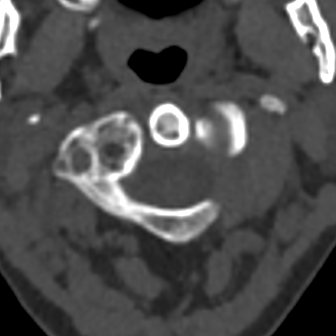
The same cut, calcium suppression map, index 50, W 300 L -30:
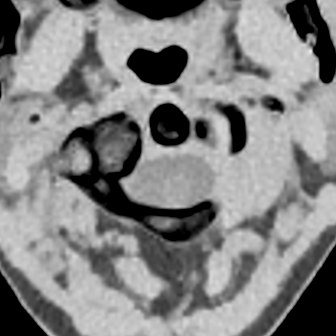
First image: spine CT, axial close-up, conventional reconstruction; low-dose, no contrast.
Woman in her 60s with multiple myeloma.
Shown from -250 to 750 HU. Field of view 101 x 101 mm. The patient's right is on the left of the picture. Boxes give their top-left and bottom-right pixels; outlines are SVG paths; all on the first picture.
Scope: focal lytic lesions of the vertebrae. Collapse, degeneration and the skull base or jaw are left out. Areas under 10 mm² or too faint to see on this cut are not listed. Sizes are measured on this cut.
The slice cuts parts of C1 and C2.
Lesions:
- 6 x 4 mm focal osteolytic lesion, at x1=102 y1=144 x2=123 y2=156.